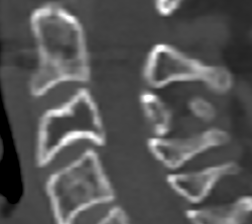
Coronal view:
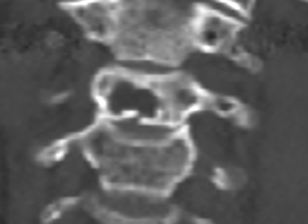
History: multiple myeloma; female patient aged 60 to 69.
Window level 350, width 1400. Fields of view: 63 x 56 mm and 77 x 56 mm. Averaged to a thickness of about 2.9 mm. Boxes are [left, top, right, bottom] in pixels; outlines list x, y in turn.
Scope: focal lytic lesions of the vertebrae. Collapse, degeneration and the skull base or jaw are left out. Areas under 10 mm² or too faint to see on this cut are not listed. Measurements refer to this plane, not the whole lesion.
Sagittal and coronal CT close-ups of one vertebra, conventional reconstruction; low-dose, no contrast.
Cervical spine.
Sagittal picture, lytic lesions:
[{"label": "osteolytic lesion", "size": "1.0 x 0.4 cm", "location": "outline [49, 26, 53, 27, 57, 41, 73, 47, 71, 58, 64, 58, 61, 52, 47, 45]"},
{"label": "osteolytic lesion", "size": "1.4 x 0.7 cm", "location": "outline [79, 104, 88, 108, 92, 127, 72, 128, 54, 144, 48, 144, 51, 123, 57, 117, 71, 115]", "density": "attenuation near -10 HU"}]
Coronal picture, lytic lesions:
[{"label": "osteolytic lesion", "size": "1.2 x 0.8 cm", "location": "outline [120, 82, 128, 82, 136, 89, 147, 89, 156, 97, 156, 106, 150, 115, 146, 116, 134, 107, 118, 111, 111, 108, 111, 95]", "density": "attenuation near 0 HU"}]
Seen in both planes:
The lesion at [47, 104, 92, 145] (sagittal) is the one at [111, 82, 156, 116] (coronal): 11 mm front to back, 11 mm side to side, 10 mm tall.